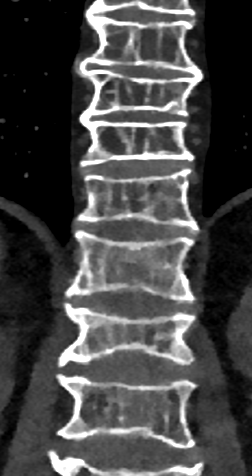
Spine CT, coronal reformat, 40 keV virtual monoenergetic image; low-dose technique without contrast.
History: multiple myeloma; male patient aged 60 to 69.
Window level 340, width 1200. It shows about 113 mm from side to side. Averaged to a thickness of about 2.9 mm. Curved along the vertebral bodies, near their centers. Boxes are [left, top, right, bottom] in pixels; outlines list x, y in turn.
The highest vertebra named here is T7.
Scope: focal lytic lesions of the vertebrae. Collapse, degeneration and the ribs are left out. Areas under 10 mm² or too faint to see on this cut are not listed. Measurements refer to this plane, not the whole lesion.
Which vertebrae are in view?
Levels shown: T7 to L3.
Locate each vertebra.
T7: [89, 0, 193, 14]
T8: [82, 17, 200, 74]
T9: [80, 68, 200, 118]
T10: [80, 119, 192, 164]
T11: [78, 170, 196, 228]
T12: [65, 232, 194, 300]
L1: [58, 305, 194, 365]
L2: [58, 376, 194, 447]
L3: [50, 452, 202, 475]
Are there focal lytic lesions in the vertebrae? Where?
Lytic lesion, partly visible, seen as 2 separate areas, [165, 0, 179, 8] and [104, 0, 133, 4].
Lytic lesion, 20 by 15 mm, seen as 2 separate areas, of which the first was measured, [141, 29, 177, 61] and [104, 25, 127, 58].
Lytic lesion, 23 by 14 mm, seen as 2 separate areas, of which the first was measured, [98, 78, 146, 109] and [149, 85, 172, 105].
Lytic lesion, 15 by 11 mm, seen as 3 separate areas, of which the first was measured, [149, 127, 180, 151], [99, 127, 125, 154] and [134, 128, 148, 153].
Lytic lesion, 14 by 8 mm, seen as 5 separate areas, of which the first was measured, [126, 183, 144, 212], [111, 184, 122, 208], [147, 182, 161, 197], [156, 201, 166, 217] and [167, 184, 181, 196].
Lytic lesion, 14 by 6 mm, at [89, 242, 103, 270].
Lytic lesion, 9 by 5 mm, at [86, 331, 99, 349].
Lytic lesion, 8 by 4 mm, seen as 3 separate areas, of which the first was measured, [145, 328, 155, 344], [158, 340, 170, 351] and [161, 321, 174, 331].
Lytic lesion, 14 by 10 mm, outline [90, 393, 94, 395, 94, 400, 88, 405, 92, 407, 93, 410, 97, 408, 98, 399, 107, 403, 101, 407, 101, 415, 96, 413, 94, 415, 94, 424, 85, 422, 80, 415, 82, 404, 90, 396].
Lytic lesion, 25 by 9 mm, seen as 2 separate areas, of which the first was measured, [166, 390, 187, 442] and [154, 412, 164, 433].
Lytic lesion, partly visible, at [76, 468, 90, 475].